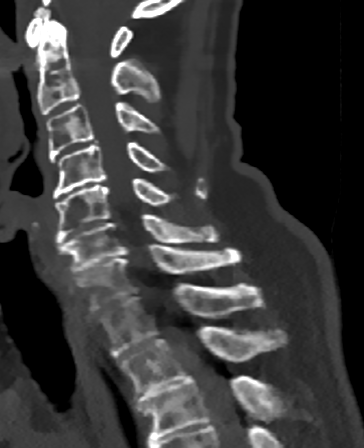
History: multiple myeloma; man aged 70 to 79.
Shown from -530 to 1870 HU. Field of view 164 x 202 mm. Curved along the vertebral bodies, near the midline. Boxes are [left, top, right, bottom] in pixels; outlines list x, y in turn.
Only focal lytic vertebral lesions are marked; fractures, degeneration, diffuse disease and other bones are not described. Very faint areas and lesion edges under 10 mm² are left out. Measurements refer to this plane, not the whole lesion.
Sagittal CT reformat of the spine, virtual monoenergetic reconstruction at 40 keV; unenhanced low-dose dual-energy scan.
Vertebrae in view: C1 to T4.
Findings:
Focal lytic lesion, 14 by 8 mm, at [44, 59, 65, 85]. Focal lytic lesion, 8 by 7 mm, at [53, 132, 69, 146]. Focal lytic lesion, 5 by 3 mm, at [75, 110, 84, 119]. Focal lytic lesion, 16 by 9 mm, at [64, 197, 87, 229]. 6 by 4 mm focal lytic lesion, at [94, 203, 102, 214]. 12 by 6 mm focal lytic lesion, at [88, 284, 113, 299]. 9 by 5 mm focal lytic lesion, at [112, 308, 123, 326]. Focal lytic lesion, 6 by 4 mm, at [121, 330, 130, 342]. Focal lytic lesion, 7 by 4 mm, at [140, 372, 155, 383]. Focal lytic lesion, 5 by 4 mm, at [166, 367, 176, 375]. Focal lytic lesion, 7 by 4 mm, at [162, 417, 172, 428]. 5 by 3 mm focal lytic lesion, at [190, 396, 197, 406]. Focal lytic lesion, partly shown, at [164, 440, 180, 447].
Total: 13 focal lytic lesions.